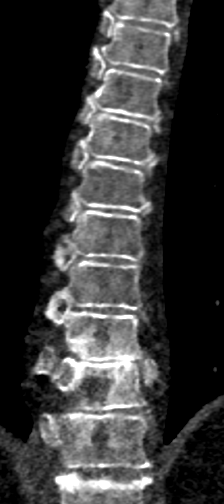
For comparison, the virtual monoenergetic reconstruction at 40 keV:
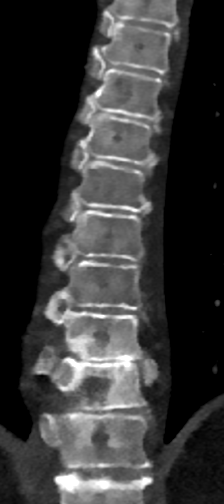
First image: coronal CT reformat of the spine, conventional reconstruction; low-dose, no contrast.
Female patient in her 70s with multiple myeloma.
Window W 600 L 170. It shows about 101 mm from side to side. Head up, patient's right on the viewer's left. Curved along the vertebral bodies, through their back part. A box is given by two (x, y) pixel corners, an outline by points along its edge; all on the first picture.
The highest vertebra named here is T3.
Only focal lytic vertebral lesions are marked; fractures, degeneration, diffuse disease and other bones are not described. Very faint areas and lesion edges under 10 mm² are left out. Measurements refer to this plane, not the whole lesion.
Levels shown: T3 to L1.
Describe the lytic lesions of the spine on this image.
No focal lytic lesion is marked on this image.